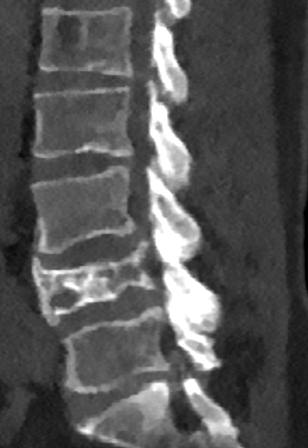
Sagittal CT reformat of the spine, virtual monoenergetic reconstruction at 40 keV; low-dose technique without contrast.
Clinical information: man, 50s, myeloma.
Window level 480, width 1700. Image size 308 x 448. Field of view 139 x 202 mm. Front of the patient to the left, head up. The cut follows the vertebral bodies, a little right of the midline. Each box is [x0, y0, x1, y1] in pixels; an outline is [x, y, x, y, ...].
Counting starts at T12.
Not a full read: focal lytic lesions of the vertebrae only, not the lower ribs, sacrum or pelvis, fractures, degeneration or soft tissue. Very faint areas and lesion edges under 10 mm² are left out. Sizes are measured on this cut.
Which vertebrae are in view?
The image shows T12 to L5.
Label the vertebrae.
T12: [166, 0, 189, 18]
L1: [39, 7, 187, 101]
L2: [34, 82, 191, 188]
L3: [32, 163, 200, 258]
L4: [32, 229, 215, 322]
L5: [65, 299, 220, 392]
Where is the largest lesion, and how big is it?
Focal lytic lesion, 17 x 11 mm, at [56, 15, 81, 51].
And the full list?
- Focal lytic lesion, 17 x 11 mm, at [56, 15, 81, 51].
- Focal lytic lesion, 13 x 8 mm, at [49, 289, 75, 306].
- Focal lytic lesion, 14 x 7 mm, at [115, 265, 143, 282].